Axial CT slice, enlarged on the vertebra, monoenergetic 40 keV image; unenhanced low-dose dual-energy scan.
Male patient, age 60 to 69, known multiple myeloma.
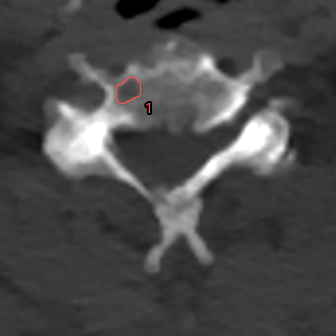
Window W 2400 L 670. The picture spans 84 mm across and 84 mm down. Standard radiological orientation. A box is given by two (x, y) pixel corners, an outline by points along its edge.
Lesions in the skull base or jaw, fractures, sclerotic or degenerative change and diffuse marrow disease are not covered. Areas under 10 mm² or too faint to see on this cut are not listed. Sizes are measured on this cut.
Region: cervical spine.
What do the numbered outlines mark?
1. 7 x 5 mm focal osteolytic lesion, outline (129, 78) (139, 83) (139, 93) (121, 102) (117, 98) (117, 87).